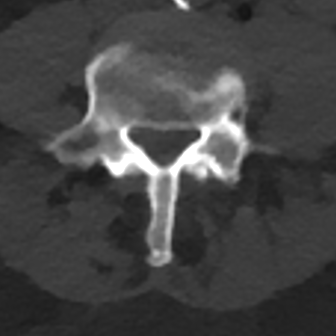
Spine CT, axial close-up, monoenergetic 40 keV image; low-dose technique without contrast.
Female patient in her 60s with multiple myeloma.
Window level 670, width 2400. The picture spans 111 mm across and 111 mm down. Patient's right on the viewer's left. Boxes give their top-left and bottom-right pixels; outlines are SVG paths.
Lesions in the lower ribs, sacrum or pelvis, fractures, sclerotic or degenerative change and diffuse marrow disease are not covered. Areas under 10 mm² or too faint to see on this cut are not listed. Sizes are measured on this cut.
Region: lumbar spine.
Level: L5.
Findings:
No lytic lesion is recorded on this cut.